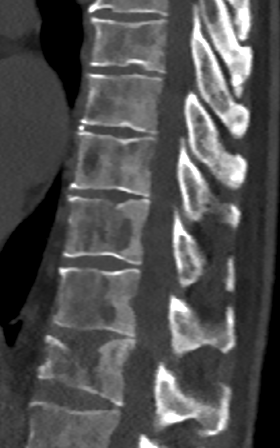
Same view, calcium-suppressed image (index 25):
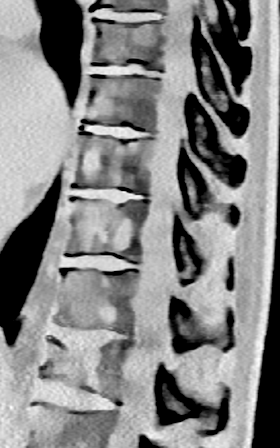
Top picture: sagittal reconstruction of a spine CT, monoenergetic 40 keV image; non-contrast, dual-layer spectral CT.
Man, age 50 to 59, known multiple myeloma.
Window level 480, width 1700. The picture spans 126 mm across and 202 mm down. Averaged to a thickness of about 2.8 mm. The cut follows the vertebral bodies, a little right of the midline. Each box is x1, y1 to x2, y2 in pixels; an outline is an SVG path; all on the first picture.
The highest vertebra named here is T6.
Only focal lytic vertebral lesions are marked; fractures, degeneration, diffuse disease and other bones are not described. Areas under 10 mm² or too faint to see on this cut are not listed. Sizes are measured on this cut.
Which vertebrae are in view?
Vertebrae in view: T6 to L2.
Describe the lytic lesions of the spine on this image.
Partly shown focal lytic lesion, at x1=205 y1=0 x2=216 y2=22.
6 x 5 mm focal lytic lesion, at x1=96 y1=96 x2=109 y2=108.
16 x 7 mm focal lytic lesion, at x1=84 y1=144 x2=99 y2=178.
6 x 4 mm focal lytic lesion, at x1=127 y1=143 x2=136 y2=154.
6 x 3 mm focal lytic lesion, at x1=143 y1=159 x2=150 y2=169.
15 x 9 mm focal lytic lesion, in 3 parts (size of the first), x1=112 y1=219 x2=132 y2=250, x1=84 y1=229 x2=91 y2=250 and x1=96 y1=227 x2=105 y2=242.
21 x 9 mm focal lytic lesion, outline M103 277L109 282V290L105 292L103 297L106 304L114 309V319L110 323L104 322V319L100 316L98 305L93 301L96 297V293L102 289L100 280Z.
24 x 13 mm focal lytic lesion, outline M66 353H97L99 355V361L93 370L96 372L95 376L101 380L102 391H98L86 384L89 382L86 377L87 368L82 367L76 358L69 357L67 359L66 356L68 358L69 355Z.